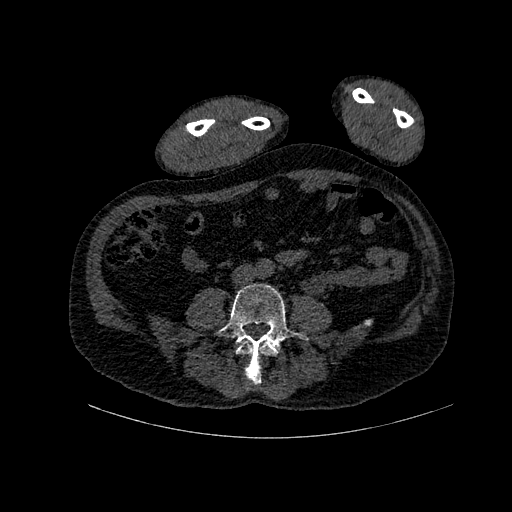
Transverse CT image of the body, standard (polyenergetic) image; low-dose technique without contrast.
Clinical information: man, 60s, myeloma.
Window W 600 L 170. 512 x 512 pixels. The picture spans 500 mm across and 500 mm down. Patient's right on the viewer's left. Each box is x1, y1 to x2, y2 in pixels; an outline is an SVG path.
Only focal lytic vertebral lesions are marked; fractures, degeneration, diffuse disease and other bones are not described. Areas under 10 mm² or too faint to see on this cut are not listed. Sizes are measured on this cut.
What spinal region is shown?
Region: lumbar spine.
Levels in the slice: L3 and L4.
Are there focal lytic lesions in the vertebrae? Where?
No lytic lesion is recorded on this cut.